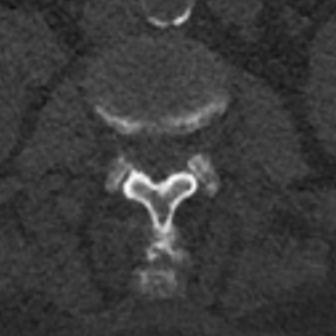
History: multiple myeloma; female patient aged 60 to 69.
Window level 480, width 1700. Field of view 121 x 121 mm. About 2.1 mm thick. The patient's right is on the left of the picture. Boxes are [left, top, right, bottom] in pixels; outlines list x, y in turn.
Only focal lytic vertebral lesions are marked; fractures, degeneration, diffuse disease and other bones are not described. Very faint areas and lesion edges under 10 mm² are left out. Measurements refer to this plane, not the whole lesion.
Spine CT, axial close-up, conventional image; low-dose, no contrast.
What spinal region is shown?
The slice lies in the lumbar spine.
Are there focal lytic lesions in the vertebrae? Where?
No focal lytic lesion is marked on this image.